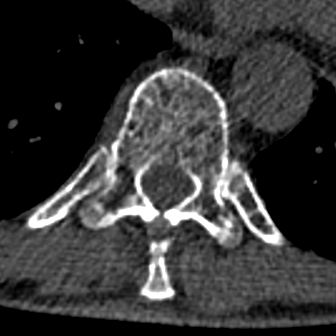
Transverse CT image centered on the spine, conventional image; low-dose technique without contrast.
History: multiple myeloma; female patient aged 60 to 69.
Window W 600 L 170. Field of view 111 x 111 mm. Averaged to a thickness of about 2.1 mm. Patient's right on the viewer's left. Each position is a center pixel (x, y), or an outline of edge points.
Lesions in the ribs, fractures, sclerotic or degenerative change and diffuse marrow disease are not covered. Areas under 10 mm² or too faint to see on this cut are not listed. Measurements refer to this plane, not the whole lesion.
Region: thoracic spine.
Levels in the slice: T9 and T10.
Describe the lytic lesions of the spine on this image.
Focal osteolytic lesion, 16 mm, outline (122, 165) (125, 165) (131, 173) (131, 188) (115, 206) (108, 209) (107, 203) (122, 182) (119, 169). Focal osteolytic lesion, 8 mm, at center (164, 91). 7 mm focal osteolytic lesion, at center (197, 129).
In all, three focal osteolytic lesions on this image. Largest: 16 mm.